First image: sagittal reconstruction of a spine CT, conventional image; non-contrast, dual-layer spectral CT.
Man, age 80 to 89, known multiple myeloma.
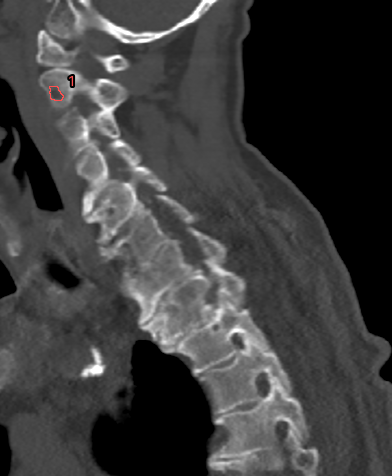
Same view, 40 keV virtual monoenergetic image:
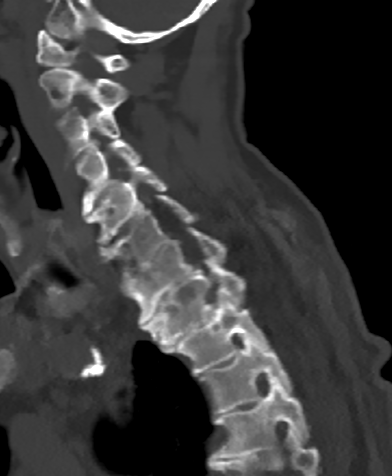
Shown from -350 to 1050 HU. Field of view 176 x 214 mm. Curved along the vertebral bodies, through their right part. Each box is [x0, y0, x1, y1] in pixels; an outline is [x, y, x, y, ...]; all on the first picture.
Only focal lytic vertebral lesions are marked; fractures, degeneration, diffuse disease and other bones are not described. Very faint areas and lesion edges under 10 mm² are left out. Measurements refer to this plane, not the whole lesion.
Levels shown: C1 to T5.
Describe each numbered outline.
1. Focal lytic lesion, 7 x 5 mm, at [50, 87, 62, 99].